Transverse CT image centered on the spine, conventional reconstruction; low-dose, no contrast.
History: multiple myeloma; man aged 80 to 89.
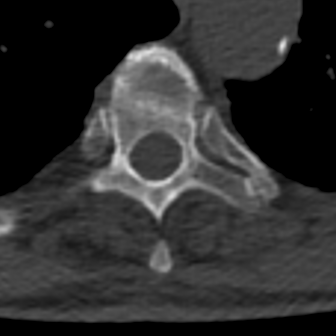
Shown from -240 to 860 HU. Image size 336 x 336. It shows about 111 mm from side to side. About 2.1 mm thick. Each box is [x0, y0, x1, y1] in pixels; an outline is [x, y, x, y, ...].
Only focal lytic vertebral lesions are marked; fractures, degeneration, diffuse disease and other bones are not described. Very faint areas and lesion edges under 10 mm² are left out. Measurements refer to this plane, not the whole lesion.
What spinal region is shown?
Thoracic spine.
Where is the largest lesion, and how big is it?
No lytic lesion is recorded on this cut.